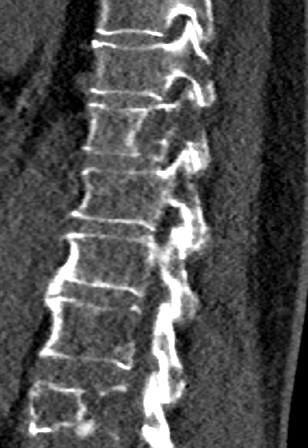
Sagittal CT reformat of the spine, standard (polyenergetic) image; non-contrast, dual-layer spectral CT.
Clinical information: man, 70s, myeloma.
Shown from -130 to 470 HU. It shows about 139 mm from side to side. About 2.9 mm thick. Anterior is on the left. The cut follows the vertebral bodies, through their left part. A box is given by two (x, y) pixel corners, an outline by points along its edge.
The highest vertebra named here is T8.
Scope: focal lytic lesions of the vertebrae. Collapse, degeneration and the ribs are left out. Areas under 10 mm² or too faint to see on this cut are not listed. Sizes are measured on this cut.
Vertebrae in view: T8 to L2.
Vertebrae:
T8: (96, 0)-(212, 40)
T9: (92, 22)-(214, 106)
T10: (85, 91)-(208, 171)
T11: (71, 150)-(206, 250)
T12: (48, 227)-(197, 322)
L1: (40, 297)-(184, 402)
L2: (29, 373)-(172, 447)
Findings:
- Focal osteolytic lesion, 21 x 12 mm, outline (111, 5) (117, 8) (130, 8) (133, 11) (132, 17) (134, 19) (151, 20) (151, 23) (139, 24) (135, 21) (131, 21) (130, 24) (132, 27) (120, 27) (114, 30) (108, 30) (106, 23) (113, 11).
- Focal osteolytic lesion, 32 x 18 mm, seen as 2 separate areas, of which the first was measured, outline (184, 101) (190, 103) (190, 128) (195, 137) (183, 138) (175, 132) (174, 127) (171, 127) (158, 141) (159, 154) (142, 155) (135, 132) (156, 111) (163, 110) (167, 114) (177, 113) and outline (104, 113) (118, 113) (120, 118) (128, 117) (131, 120) (136, 120) (134, 128) (121, 134) (121, 141) (116, 147) (113, 147) (109, 143) (113, 133) (105, 128) (106, 121) (103, 116).
- Focal osteolytic lesion, 9 x 6 mm, at (172, 178)-(186, 196).
- Focal osteolytic lesion, 16 x 12 mm, at (101, 312)-(130, 345).
- Focal osteolytic lesion, 22 x 19 mm, seen as 2 separate areas, of which the first was measured, outline (90, 390) (96, 392) (100, 397) (111, 392) (120, 392) (127, 396) (119, 411) (119, 425) (116, 428) (107, 432) (100, 432) (94, 417) (85, 417) (90, 410) (81, 396) and (33, 388)-(75, 425).